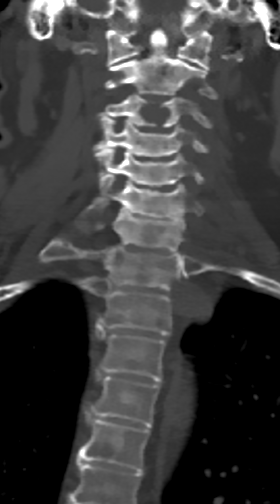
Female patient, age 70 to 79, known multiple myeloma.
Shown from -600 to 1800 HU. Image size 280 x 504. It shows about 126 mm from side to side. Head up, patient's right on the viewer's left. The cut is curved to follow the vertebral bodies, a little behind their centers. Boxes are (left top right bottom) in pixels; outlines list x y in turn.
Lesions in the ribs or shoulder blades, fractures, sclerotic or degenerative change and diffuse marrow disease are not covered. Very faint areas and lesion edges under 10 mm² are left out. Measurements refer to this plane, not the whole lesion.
Coronal reconstruction of a spine CT, 40 keV virtual monoenergetic image; unenhanced low-dose dual-energy scan.
Levels shown: C1 to T6.
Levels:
C1: (72 30 242 69); C2: (106 30 217 98); C3: (100 94 211 127); C4: (95 119 206 157); C5: (95 149 202 185); C6: (99 174 204 218); C7: (78 198 184 250); T1: (106 247 179 289); T2: (103 291 171 334); T3: (101 335 165 380); T4: (91 377 159 427); T5: (79 420 148 469); T6: (70 465 141 503)
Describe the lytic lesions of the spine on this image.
6 by 4 mm osteolytic lesion, at (157 65 167 74). Osteolytic lesion, 13 by 9 mm, at (141 104 169 126). 12 by 5 mm osteolytic lesion, at (87 444 112 455).
Summary: three osteolytic lesions. Largest: 13 by 9 mm.